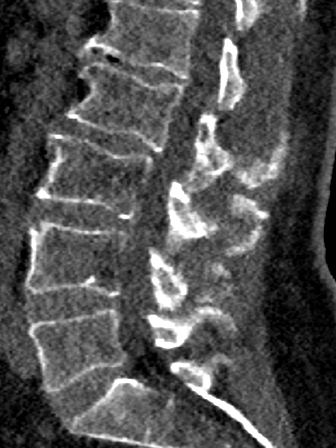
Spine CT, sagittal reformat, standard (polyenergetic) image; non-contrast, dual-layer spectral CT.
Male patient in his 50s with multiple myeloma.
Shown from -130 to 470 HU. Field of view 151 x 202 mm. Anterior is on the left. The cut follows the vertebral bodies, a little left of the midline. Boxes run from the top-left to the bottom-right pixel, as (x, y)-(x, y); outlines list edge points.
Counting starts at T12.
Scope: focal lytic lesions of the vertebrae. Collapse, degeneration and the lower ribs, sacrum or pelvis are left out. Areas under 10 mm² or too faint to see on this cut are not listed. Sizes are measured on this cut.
Vertebrae in view: T12 to L5.
Recorded lesions:
No lytic lesion is recorded on this cut.